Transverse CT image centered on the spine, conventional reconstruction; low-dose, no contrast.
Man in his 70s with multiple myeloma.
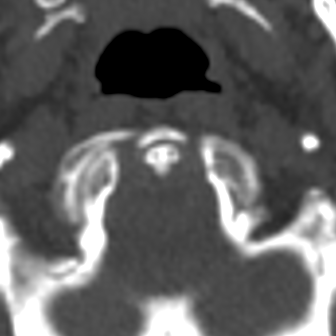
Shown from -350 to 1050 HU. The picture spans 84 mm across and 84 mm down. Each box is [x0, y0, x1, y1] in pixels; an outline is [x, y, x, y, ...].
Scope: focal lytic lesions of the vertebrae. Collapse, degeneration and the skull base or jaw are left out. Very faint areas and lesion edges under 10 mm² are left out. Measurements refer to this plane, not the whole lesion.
The slice cuts parts of C1 and C2.
The vertebra's cross-section is at [53, 128, 185, 223].
Lesions:
No lytic lesion was outlined on this cut.